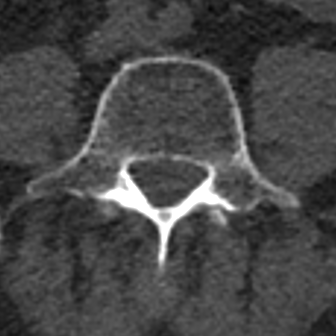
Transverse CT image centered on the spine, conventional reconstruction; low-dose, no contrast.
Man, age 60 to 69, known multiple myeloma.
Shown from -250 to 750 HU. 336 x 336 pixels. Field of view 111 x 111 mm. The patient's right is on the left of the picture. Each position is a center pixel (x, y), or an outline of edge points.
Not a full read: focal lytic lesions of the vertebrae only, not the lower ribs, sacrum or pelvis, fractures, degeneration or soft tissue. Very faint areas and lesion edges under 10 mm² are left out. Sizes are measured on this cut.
Region: lumbar spine.
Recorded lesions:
10 x 5 mm lytic lesion, at center (176, 145).
Total: one lytic lesion.